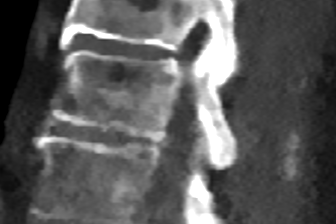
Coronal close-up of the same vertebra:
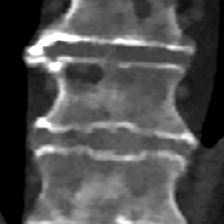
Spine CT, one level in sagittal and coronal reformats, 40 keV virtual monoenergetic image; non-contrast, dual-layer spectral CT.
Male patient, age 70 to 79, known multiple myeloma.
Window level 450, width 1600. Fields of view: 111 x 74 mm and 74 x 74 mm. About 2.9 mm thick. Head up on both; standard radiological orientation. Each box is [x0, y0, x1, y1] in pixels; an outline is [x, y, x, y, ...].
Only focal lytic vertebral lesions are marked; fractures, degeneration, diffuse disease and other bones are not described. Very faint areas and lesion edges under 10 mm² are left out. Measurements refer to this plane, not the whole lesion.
The pictures show the thoracic spine.
The pictures are centered on T11. Also in view: T10 and T12.
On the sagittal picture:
- Partly shown osteolytic lesion, at [127, 0, 159, 11].
- 0.5 x 0.5 cm osteolytic lesion, at [62, 96, 76, 111].
- 0.9 x 0.6 cm osteolytic lesion, at [109, 63, 135, 81].
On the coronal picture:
- Partly shown osteolytic lesion, at [131, 0, 151, 22].
- 1.2 x 0.6 cm osteolytic lesion, at [66, 64, 102, 83].
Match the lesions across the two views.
Sagittal [109, 63, 135, 81] matches coronal [66, 64, 102, 83]; AP 9 mm, transverse 12 mm, craniocaudal 6 mm.